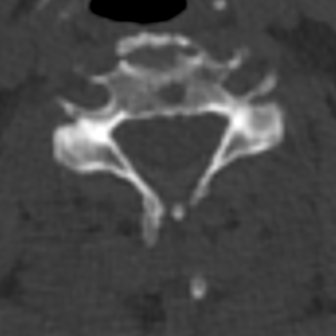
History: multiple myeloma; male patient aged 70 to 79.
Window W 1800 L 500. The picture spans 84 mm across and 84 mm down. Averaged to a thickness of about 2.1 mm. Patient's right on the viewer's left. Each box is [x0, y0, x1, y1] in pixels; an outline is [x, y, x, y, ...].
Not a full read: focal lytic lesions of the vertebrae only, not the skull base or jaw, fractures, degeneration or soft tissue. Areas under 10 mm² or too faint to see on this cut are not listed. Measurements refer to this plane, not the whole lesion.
Spine CT, axial close-up, conventional image; unenhanced low-dose dual-energy scan.
Region: cervical spine.
Levels in the slice: C4 and C5.
Vertebra: [53, 53, 283, 243].
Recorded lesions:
7 x 5 mm focal osteolytic lesion, at [159, 84, 185, 102].
Total: one focal osteolytic lesion.